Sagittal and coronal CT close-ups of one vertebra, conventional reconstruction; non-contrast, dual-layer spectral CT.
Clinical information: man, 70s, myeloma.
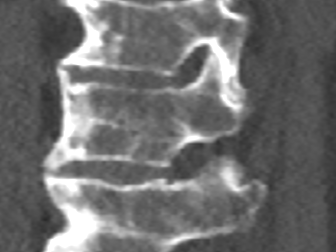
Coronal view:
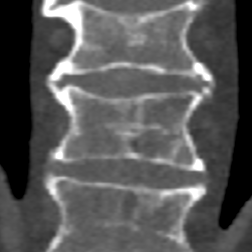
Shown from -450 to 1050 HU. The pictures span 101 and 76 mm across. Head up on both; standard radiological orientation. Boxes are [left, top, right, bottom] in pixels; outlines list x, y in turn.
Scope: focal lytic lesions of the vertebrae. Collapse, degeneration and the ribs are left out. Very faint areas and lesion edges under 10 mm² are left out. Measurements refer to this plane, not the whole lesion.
Thoracic spine.
Centered on T11. Also in view: T10 and T12.
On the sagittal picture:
10 x 8 mm focal osteolytic lesion, at [93, 127, 124, 154]; about 110 HU inside. 4 x 3 mm focal osteolytic lesion, at [127, 93, 140, 104].
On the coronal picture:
Focal osteolytic lesion, 13 x 7 mm, at [131, 133, 172, 156]; about 70 HU inside.
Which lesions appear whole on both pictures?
Sagittal [93, 127, 124, 154] matches coronal [131, 133, 172, 156]; AP 9 mm, transverse 12 mm, craniocaudal 8 mm.